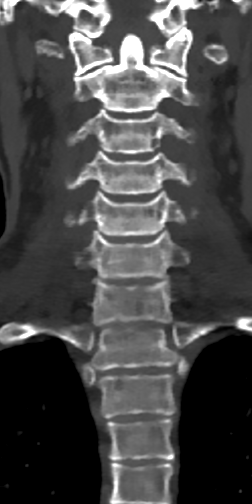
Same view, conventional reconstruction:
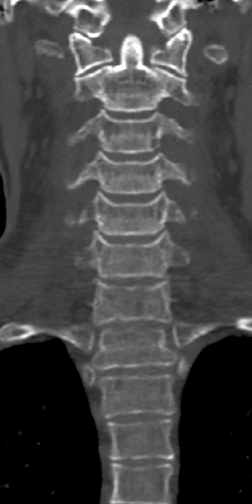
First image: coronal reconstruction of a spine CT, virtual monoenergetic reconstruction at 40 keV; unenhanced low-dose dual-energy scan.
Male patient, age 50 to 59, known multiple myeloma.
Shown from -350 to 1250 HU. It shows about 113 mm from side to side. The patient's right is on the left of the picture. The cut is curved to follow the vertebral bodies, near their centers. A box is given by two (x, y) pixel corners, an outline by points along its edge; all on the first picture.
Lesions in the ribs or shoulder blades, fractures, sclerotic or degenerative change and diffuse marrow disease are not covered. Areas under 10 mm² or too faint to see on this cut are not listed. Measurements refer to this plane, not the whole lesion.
The image shows C1 to T4.
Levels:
C1: (36, 28)-(226, 75); C2: (74, 34)-(194, 111); C3: (67, 109)-(194, 153); C4: (67, 152)-(190, 194); C5: (65, 192)-(185, 235); C6: (73, 231)-(189, 278); C7: (92, 279)-(172, 324); T1: (92, 328)-(178, 370); T2: (100, 374)-(175, 417); T3: (108, 420)-(174, 459); T4: (110, 463)-(172, 503)
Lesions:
| Label | Size on this cut | Position |
|---|---|---|
| focal lytic lesion | 0.6 x 0.3 cm | (81, 84)-(90, 95) |
| focal lytic lesion | 0.8 x 0.6 cm | (102, 121)-(119, 135) |
| focal lytic lesion | 0.8 x 0.4 cm | (145, 209)-(161, 217) |
| focal lytic lesion | 0.8 x 0.3 cm | (156, 476)-(163, 492) |